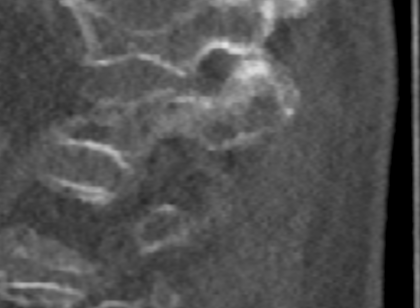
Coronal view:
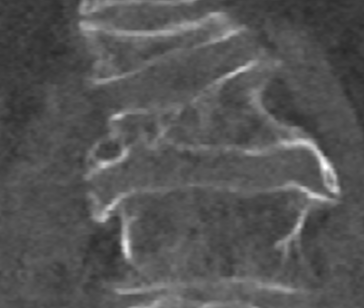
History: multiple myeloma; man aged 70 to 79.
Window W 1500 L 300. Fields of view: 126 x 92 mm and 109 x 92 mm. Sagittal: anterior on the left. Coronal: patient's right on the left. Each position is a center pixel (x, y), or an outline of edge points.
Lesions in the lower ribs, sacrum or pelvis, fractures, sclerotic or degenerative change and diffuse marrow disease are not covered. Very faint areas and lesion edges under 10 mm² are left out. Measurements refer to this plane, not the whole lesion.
Spine CT, one level in sagittal and coronal reformats, standard (polyenergetic) image; unenhanced low-dose dual-energy scan.
The pictures show the thoracic and lumbar spine.
Centered on L2. Neighbors in view: T12, L1, L3 and L4.
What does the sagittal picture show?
[{"label": "focal lytic lesion", "size": "10 x 5 mm", "location": "outline (89, 123) (107, 128) (107, 134) (103, 139) (73, 135) (76, 129)"},
{"label": "focal lytic lesion", "size": "9 x 4 mm", "location": "center (141, 121)"}]
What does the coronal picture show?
[{"label": "focal lytic lesion", "size": "16 x 4 mm", "location": "outline (173, 36) (192, 40) (200, 37) (200, 41) (192, 45) (185, 41) (170, 41) (162, 53) (148, 54) (148, 49) (154, 43) (167, 41)"},
{"label": "focal lytic lesion", "size": "7 x 5 mm", "location": "center (108, 149)"},
{"label": "focal lytic lesion", "size": "10 x 6 mm", "location": "seen as 2 separate areas, of which the first was measured, outline (252, 115) (260, 119) (263, 131) (247, 143) (237, 143) (236, 139) (250, 124) (248, 117) and center (188, 114)"},
{"label": "focal lytic lesion", "size": "5 x 3 mm", "location": "center (233, 101)"},
{"label": "focal lytic lesion", "size": "31 x 15 mm", "location": "seen as 2 separate areas, of which the first was measured, outline (281, 195) (287, 198) (284, 206) (296, 213) (296, 217) (286, 233) (270, 245) (256, 245) (251, 239) (235, 239) (245, 234) (245, 223) (255, 216) (253, 212) (244, 215) (233, 213) (230, 215) (231, 223) (207, 223) (197, 214) (194, 201) (196, 196) (232, 196) (250, 199) (245, 206) (250, 208) (256, 199) and outline (151, 218) (169, 219) (161, 229) (163, 234) (160, 238) (164, 245) (156, 251) (138, 251) (134, 248) (136, 238) (133, 235) (137, 227) (135, 224)"}]
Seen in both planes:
The lesion at center (90, 131) (sagittal) is the one at center (108, 149) (coronal): 10 mm front to back, 6 mm side to side, 5 mm tall.